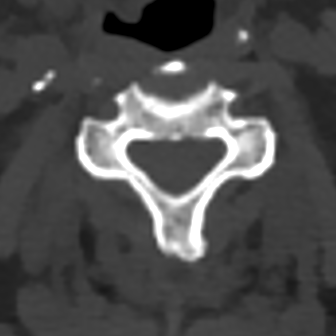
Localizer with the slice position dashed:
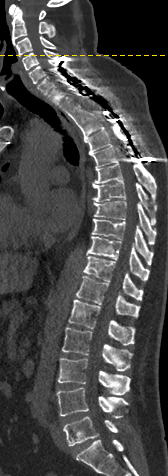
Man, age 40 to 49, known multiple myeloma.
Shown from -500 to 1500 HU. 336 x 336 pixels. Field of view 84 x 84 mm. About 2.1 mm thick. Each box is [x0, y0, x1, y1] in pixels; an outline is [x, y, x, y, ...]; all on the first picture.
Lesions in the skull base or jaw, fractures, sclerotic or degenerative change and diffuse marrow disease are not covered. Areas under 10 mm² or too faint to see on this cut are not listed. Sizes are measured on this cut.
Top picture: axial CT slice, enlarged on the vertebra, 40 keV virtual monoenergetic image; unenhanced low-dose dual-energy scan.
Level: C4.
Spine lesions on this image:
No lytic lesion is recorded on this cut.